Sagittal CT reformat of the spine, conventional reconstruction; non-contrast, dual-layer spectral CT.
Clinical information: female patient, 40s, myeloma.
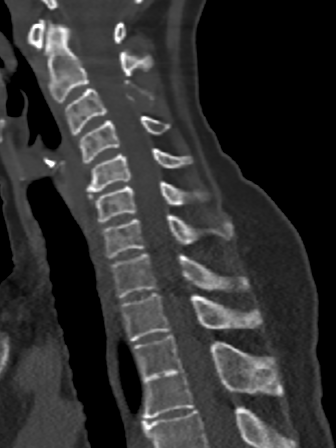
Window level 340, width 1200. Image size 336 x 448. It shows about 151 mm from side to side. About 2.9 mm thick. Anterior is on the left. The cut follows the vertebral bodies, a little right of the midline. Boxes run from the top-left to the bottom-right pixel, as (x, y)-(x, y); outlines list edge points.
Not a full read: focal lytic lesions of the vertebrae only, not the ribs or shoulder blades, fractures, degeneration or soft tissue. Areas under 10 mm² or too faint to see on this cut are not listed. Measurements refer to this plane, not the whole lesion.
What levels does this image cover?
Levels shown: C1 to T5.
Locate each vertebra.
C1: (28, 20)-(125, 48); C2: (46, 24)-(153, 102); C3: (65, 80)-(153, 134); C4: (80, 116)-(168, 162); C5: (87, 149)-(192, 194); C6: (96, 182)-(183, 222); C7: (103, 215)-(231, 257); T1: (111, 254)-(246, 297); T2: (122, 294)-(261, 339); T3: (135, 336)-(273, 378); T4: (143, 373)-(281, 418); T5: (143, 407)-(294, 447)
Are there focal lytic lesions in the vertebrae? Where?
- 0.6 x 0.4 cm focal lytic lesion, at (52, 56)-(63, 69).